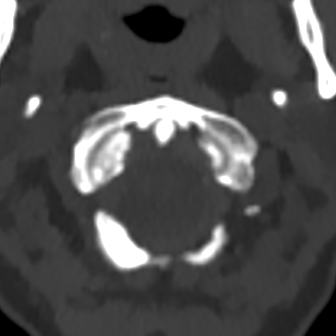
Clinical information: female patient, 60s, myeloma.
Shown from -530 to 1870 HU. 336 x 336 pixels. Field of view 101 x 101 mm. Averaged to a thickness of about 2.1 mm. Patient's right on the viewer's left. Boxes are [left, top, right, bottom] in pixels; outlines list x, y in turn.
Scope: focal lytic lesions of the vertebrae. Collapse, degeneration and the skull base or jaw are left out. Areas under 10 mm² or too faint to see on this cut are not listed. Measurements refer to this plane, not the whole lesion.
Axial CT slice, enlarged on the vertebra, 40 keV virtual monoenergetic image; low-dose, no contrast.
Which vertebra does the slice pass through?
Levels in the slice: C1 and C2.
The vertebra's cross-section is at [72, 95, 256, 192].
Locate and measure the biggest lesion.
No lytic lesion was outlined on this cut.